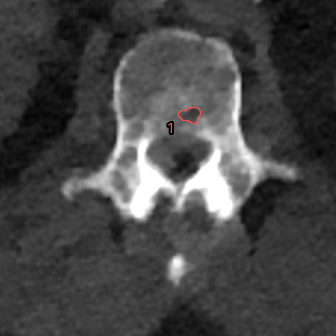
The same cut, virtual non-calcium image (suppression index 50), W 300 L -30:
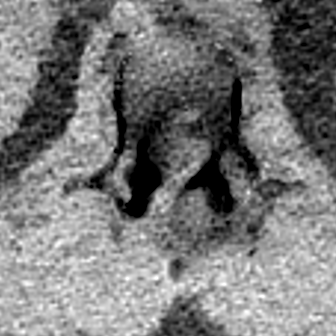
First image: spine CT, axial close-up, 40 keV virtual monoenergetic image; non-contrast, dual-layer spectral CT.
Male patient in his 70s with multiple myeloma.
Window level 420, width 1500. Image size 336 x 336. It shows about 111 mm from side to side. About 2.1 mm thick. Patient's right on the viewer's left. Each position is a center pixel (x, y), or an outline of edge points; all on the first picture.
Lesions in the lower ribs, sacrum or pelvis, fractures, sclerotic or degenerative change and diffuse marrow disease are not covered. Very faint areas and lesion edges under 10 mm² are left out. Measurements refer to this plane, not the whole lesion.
Region: thoracic and lumbar spine.
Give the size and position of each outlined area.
1. 0.7 x 0.5 cm osteolytic lesion, at center (189, 115).